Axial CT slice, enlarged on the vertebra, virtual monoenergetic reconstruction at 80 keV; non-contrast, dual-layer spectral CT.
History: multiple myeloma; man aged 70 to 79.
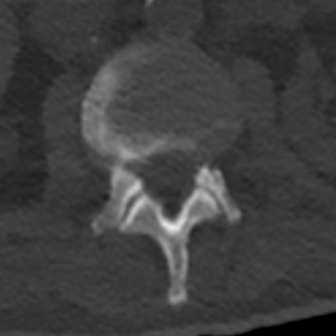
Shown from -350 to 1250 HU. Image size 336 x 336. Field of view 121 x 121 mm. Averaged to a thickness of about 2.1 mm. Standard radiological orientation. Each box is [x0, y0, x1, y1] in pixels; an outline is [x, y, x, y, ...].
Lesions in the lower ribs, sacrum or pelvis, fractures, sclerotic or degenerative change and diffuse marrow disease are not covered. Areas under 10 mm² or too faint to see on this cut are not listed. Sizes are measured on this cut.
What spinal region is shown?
The slice lies in the lumbar spine.
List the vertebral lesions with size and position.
No lytic lesion was outlined on this cut.